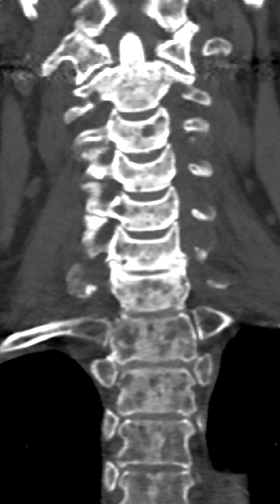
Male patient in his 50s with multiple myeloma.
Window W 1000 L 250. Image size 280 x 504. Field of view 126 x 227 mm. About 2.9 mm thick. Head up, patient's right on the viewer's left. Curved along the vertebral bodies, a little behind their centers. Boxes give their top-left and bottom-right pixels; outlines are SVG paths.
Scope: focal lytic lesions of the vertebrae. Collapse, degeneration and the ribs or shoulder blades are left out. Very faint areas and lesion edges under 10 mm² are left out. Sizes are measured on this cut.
Coronal CT reformat of the spine, conventional reconstruction; unenhanced low-dose dual-energy scan.
Levels shown: C1 to T4.
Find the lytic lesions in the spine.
| Label | Size on this cut | Position |
|---|---|---|
| osteolytic lesion | 7 mm | x1=142 y1=125 x2=153 y2=136 |
| osteolytic lesion | 6 mm | x1=114 y1=205 x2=126 y2=213 |
| osteolytic lesion | 4 mm | x1=151 y1=282 x2=160 y2=288 |
| osteolytic lesion | 8 mm | x1=118 y1=326 x2=134 y2=343 |
| osteolytic lesion | 7 mm | x1=121 y1=347 x2=134 y2=357 |
| osteolytic lesion | 7 mm | x1=157 y1=343 x2=170 y2=354 |
| osteolytic lesion | 12 mm | seen as 2 separate areas, of which the first was measured, outline M176 322L186 323L189 326L187 331L191 336H178L167 339L166 336L172 329L169 324Z and x1=184 y1=347 x2=191 y2=357 |
| osteolytic lesion | 7 mm | seen as 4 separate areas, of which the first was measured, x1=117 y1=374 x2=132 y2=385, x1=173 y1=398 x2=191 y2=409, x1=148 y1=377 x2=157 y2=387 and x1=173 y1=383 x2=185 y2=391 |
| osteolytic lesion | 18 mm | seen as 2 separate areas, of which the first was measured, outline M138 426L145 428V431L149 435V444L143 447L145 454L141 458L120 459L119 458L123 456L131 446V437L129 435H124L123 433L135 432Z and outline M174 428H178L183 435L182 449L186 454L185 460H178L176 456H163L161 454L165 442L164 435L165 433L172 432Z |
| osteolytic lesion | partly visible | seen as 2 separate areas, outline M174 480H180L179 494L183 501L181 503H157V495L173 494L171 483Z and x1=135 y1=476 x2=150 y2=492 |